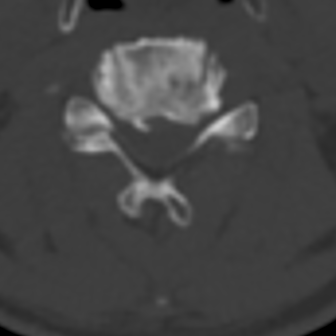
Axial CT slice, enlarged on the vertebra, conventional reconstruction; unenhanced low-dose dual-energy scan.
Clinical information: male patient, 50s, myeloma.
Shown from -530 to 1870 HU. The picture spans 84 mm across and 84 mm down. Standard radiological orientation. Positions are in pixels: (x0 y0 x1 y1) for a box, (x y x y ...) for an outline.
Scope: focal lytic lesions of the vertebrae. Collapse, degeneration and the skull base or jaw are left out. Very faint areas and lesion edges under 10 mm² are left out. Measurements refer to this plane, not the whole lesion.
Region: cervical spine.
The slice cuts parts of C4 and C5.
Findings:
No lytic lesion is recorded on this cut.